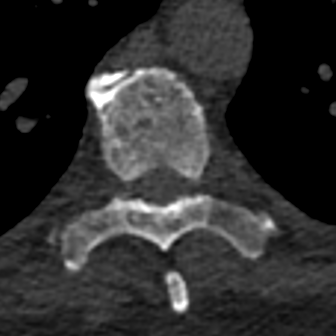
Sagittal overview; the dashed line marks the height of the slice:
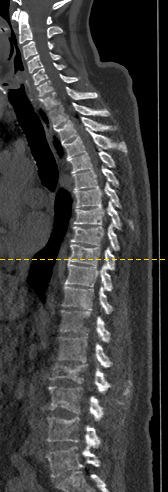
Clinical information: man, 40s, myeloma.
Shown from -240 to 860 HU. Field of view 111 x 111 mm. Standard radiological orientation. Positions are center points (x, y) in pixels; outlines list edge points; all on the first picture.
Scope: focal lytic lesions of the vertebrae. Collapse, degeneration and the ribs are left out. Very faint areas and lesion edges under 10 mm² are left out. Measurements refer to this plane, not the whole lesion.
Top picture: transverse CT image centered on the spine, conventional image; low-dose, no contrast.
Levels in the slice: T8 and T9.
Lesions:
5 mm focal osteolytic lesion, at center (121, 129).
Summary: one focal osteolytic lesion.